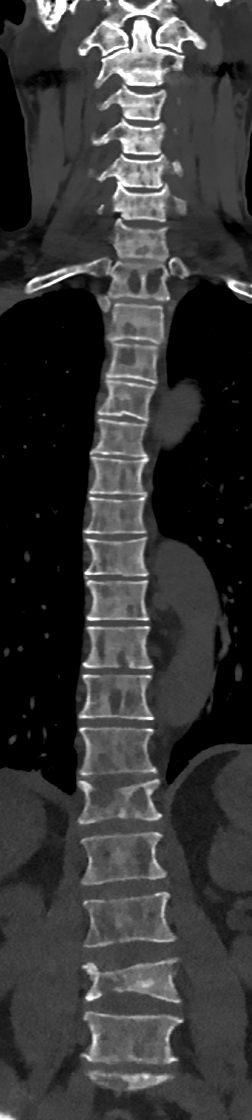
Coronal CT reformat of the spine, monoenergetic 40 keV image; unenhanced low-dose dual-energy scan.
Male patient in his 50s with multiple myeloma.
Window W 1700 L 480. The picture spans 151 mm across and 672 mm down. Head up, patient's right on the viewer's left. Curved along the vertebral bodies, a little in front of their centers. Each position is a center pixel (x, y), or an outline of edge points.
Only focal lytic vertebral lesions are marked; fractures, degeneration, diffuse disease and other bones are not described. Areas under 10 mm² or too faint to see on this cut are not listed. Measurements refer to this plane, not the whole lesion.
Vertebrae in view: C1 to L5.
Spine lesions on this image:
Lytic lesion, 9 x 6 mm, at center (168, 61).
Lytic lesion, 5 x 5 mm, at center (118, 132).
Lytic lesion, 6 x 2 mm, at center (124, 235).
Lytic lesion, 16 x 9 mm, seen as 2 separate areas, of which the first was measured, center (154, 280) and center (134, 281).
Lytic lesion, 8 x 6 mm, at center (129, 328).
Lytic lesion, 11 x 9 mm, at center (126, 356).
Lytic lesion, 13 x 7 mm, seen as 3 separate areas, of which the first was measured, center (137, 404), center (115, 403) and center (125, 405).
Lytic lesion, 12 x 2 mm, at center (122, 478).
Lytic lesion, 6 x 5 mm, at center (122, 512).
Lytic lesion, 6 x 4 mm, at center (103, 561).
Lytic lesion, 9 x 6 mm, at center (103, 591).
Lytic lesion, 10 x 8 mm, at center (134, 610).
Lytic lesion, 16 x 5 mm, at center (100, 645).
Lytic lesion, 10 x 7 mm, at center (122, 658).
Lytic lesion, 16 x 8 mm, seen as 2 separate areas, of which the first was measured, center (115, 701) and center (96, 690).
Lytic lesion, 11 x 10 mm, at center (133, 698).
Lytic lesion, 10 x 6 mm, at center (102, 760).
Lytic lesion, 10 x 6 mm, seen as 2 separate areas, of which the first was measured, center (139, 754) and center (128, 762).
Lytic lesion, 16 x 11 mm, seen as 2 separate areas, of which the first was measured, center (101, 798) and center (138, 799).
Lytic lesion, 14 x 9 mm, at center (101, 856).
Lytic lesion, 24 x 9 mm, at center (143, 855).
Lytic lesion, 26 x 14 mm, outline (95, 903) (96, 910) (100, 909) (102, 905) (106, 905) (106, 918) (111, 922) (113, 921) (113, 916) (115, 928) (120, 928) (120, 936) (117, 939) (113, 939) (106, 934) (101, 940) (97, 924) (97, 917) (99, 913) (97, 911) (95, 913) (95, 918) (93, 916) (93, 912) (95, 910).
Lytic lesion, 9 x 5 mm, at center (152, 915).
Lytic lesion, 12 x 10 mm, seen as 2 separate areas, of which the first was measured, center (107, 985) and center (121, 981).
Lytic lesion, 5 x 3 mm, at center (104, 1036).
Lytic lesion, 8 x 5 mm, at center (137, 1051).
Lytic lesion, 8 x 6 mm, at center (151, 1032).